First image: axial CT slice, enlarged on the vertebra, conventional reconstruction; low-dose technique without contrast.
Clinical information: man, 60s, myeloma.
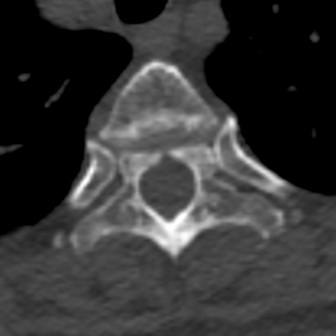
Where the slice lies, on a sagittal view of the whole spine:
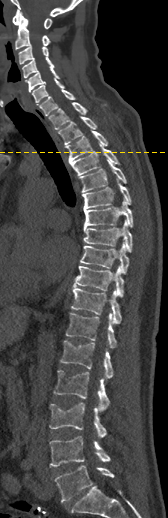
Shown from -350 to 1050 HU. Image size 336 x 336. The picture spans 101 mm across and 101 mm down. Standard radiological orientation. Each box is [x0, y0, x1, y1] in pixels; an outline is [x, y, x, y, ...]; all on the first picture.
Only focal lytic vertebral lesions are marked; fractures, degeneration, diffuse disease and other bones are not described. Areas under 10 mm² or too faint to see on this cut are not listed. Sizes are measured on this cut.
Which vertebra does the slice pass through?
Levels in the slice: T3 and T4.
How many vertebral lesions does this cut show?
One focal lytic lesion.
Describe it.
- Focal lytic lesion, 19 x 10 mm, outline [156, 77, 167, 92, 176, 89, 186, 105, 198, 105, 199, 110, 194, 114, 187, 114, 178, 107, 140, 107, 139, 93, 150, 88].